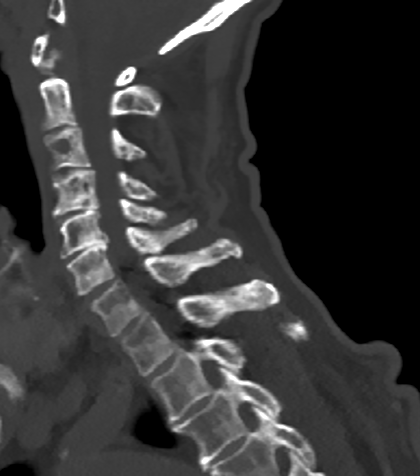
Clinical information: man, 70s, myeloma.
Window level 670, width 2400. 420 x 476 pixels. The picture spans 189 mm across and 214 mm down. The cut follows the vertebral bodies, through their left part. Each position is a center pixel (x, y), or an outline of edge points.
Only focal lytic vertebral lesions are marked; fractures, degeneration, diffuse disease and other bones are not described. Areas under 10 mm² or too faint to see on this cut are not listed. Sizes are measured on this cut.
Spine CT, sagittal reformat, virtual monoenergetic reconstruction at 40 keV; low-dose, no contrast.
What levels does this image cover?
The image shows C1 to T5.
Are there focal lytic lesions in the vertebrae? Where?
8 x 6 mm lytic lesion, at center (60, 145).
10 x 6 mm lytic lesion, at center (75, 234).
10 x 4 mm lytic lesion, at center (88, 263).
9 x 6 mm lytic lesion, at center (109, 304).
7 x 4 mm lytic lesion, at center (124, 294).
10 x 5 mm lytic lesion, at center (140, 333).
13 x 9 mm lytic lesion, at center (204, 426).
Partly shown lytic lesion, at center (235, 468).